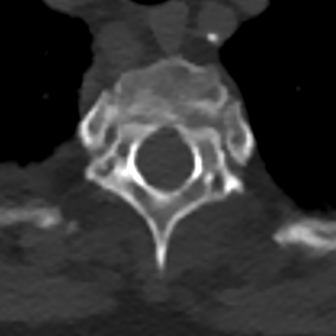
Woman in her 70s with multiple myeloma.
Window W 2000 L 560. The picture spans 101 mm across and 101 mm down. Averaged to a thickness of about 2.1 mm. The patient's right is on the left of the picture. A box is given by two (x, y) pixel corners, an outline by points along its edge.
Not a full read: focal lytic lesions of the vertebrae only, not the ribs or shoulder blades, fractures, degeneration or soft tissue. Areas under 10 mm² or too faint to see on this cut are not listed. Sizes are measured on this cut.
Spine CT, axial close-up, 40 keV virtual monoenergetic image; unenhanced low-dose dual-energy scan.
Thoracic spine.
Levels in the slice: T1 and T2.
Lesions:
[{"label": "focal lytic lesion", "size": "5 x 4 mm", "location": "(172, 66)-(188, 78)"}]